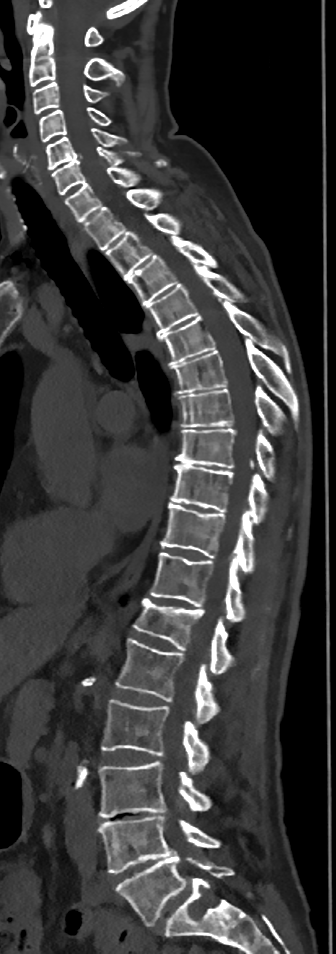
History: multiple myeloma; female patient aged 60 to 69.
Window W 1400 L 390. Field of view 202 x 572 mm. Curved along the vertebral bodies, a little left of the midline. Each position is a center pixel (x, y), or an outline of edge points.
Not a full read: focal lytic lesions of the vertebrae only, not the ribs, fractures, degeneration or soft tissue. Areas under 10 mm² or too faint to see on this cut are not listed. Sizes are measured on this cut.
Spine CT, sagittal reformat, monoenergetic 40 keV image; non-contrast, dual-layer spectral CT.
Levels shown: C1 to L5.
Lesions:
6 x 3 mm osteolytic lesion, at center (38, 62). Osteolytic lesion, 15 x 7 mm, seen as 2 separate areas, of which the first was measured, center (120, 260) and center (134, 244). Osteolytic lesion, 15 x 5 mm, at center (143, 288). 8 x 3 mm osteolytic lesion, at center (196, 254). Osteolytic lesion, 9 x 5 mm, at center (164, 318). 9 x 6 mm osteolytic lesion, at center (201, 371). Osteolytic lesion, 16 x 5 mm, at center (216, 370). 8 x 6 mm osteolytic lesion, at center (222, 398). Osteolytic lesion, 13 x 4 mm, at center (195, 446). Osteolytic lesion, 8 x 3 mm, at center (191, 491). 7 x 3 mm osteolytic lesion, at center (214, 480). Osteolytic lesion, 10 x 5 mm, at center (154, 619). 8 x 5 mm osteolytic lesion, at center (142, 741). Osteolytic lesion, 6 x 4 mm, at center (109, 778). 24 x 13 mm osteolytic lesion, outline (152, 768) (157, 769) (158, 772) (157, 777) (154, 779) (152, 783) (153, 786) (157, 788) (157, 793) (159, 796) (153, 798) (149, 806) (147, 806) (146, 804) (149, 801) (146, 799) (146, 796) (141, 792) (145, 787) (143, 783) (139, 781) (137, 778) (144, 777) (142, 780) (147, 784) (148, 776) (150, 774) (149, 770). Osteolytic lesion, 7 x 4 mm, at center (132, 848). 12 x 8 mm osteolytic lesion, seen as 2 separate areas, of which the first was measured, center (153, 836) and center (140, 826).
Total: 17 osteolytic lesions. The largest measures 24 x 13 mm.